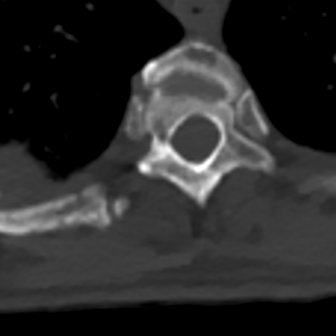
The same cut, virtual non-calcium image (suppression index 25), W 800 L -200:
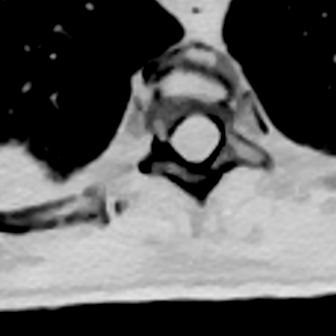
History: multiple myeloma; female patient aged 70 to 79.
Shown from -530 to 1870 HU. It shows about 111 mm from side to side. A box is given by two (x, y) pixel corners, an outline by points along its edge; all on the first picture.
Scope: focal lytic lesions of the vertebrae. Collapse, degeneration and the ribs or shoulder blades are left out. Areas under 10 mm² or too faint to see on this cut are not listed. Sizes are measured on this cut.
Top picture: axial CT of the spine, zoomed in, 40 keV virtual monoenergetic image; unenhanced low-dose dual-energy scan.
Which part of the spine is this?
Region: thoracic spine.
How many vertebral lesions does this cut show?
One focal osteolytic lesion.
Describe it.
- Focal osteolytic lesion, 1.0 x 0.5 cm, outline (190, 49) (211, 52) (215, 61) (207, 65) (192, 60) (186, 55).